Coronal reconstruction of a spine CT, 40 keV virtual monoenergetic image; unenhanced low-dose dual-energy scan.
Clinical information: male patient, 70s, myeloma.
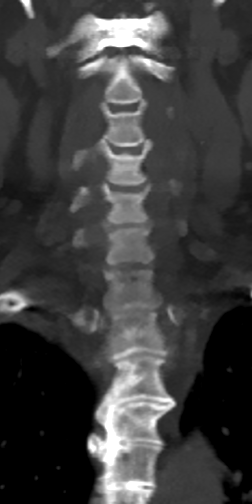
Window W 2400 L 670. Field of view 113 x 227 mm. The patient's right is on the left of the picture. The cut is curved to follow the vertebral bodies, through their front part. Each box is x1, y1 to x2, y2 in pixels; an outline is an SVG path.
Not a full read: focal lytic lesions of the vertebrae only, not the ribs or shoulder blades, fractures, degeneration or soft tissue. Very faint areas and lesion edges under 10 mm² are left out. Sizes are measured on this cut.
Vertebrae in view: C1 to T5.
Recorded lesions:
No focal lytic lesion is marked on this image.